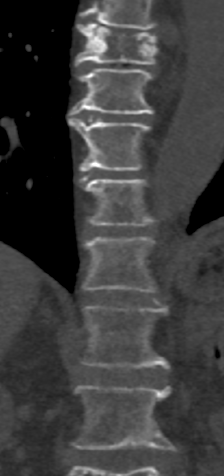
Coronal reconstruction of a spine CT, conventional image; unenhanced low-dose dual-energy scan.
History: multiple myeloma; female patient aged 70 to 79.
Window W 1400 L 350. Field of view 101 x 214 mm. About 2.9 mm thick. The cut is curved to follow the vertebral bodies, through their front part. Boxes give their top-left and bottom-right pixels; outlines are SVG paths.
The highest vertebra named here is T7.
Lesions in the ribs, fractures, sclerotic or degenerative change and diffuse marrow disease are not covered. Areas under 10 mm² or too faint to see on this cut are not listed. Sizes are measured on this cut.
The image shows T7 to L3.
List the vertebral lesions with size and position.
| Label | Size on this cut | Position |
|---|---|---|
| osteolytic lesion | 20 by 10 mm | outline M106 36L117 38V46L119 49L121 46H125V41L127 39L140 40L141 43L135 50L142 59H135L126 56L123 53H121L118 58H108L105 54L110 47Z |
| osteolytic lesion | 6 by 3 mm | x1=114 y1=74 x2=127 y2=84 |
| osteolytic lesion | 10 by 7 mm | x1=114 y1=204 x2=133 y2=220 |
| osteolytic lesion | 9 by 6 mm | x1=117 y1=266 x2=130 y2=284 |